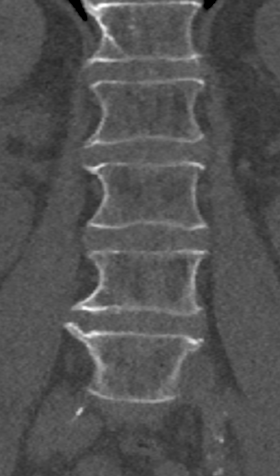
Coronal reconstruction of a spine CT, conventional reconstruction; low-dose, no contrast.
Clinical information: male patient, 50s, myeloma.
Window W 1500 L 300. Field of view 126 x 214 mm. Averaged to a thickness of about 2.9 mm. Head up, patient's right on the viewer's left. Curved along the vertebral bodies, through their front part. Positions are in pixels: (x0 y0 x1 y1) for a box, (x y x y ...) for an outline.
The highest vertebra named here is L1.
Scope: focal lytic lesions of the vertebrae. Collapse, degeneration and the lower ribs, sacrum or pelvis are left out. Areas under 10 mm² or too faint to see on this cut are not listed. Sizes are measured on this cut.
Levels shown: L1 to L5.
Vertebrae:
L1: (85 0 201 63); L2: (86 78 203 146); L3: (85 161 206 230); L4: (72 248 205 314); L5: (65 322 203 402)
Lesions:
Osteolytic lesion, 1.9 x 1.0 cm, seen as 2 separate areas, of which the first was measured, (109 10 131 49) and (137 17 153 35).
Osteolytic lesion, 2.0 x 1.0 cm, at (163 258 187 300).
Osteolytic lesion, 0.6 x 0.4 cm, at (117 357 129 365).